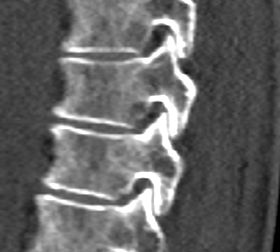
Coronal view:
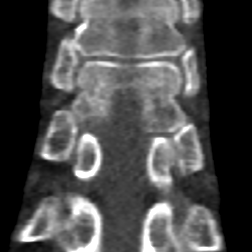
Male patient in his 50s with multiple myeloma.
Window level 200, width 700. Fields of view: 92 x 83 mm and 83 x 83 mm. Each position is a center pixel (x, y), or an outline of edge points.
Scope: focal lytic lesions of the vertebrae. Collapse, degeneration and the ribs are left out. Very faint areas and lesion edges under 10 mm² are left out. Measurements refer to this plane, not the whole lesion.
Spine CT, one level in sagittal and coronal reformats, standard (polyenergetic) image; non-contrast, dual-layer spectral CT.
Region: thoracic spine.
Centered on T8. Neighbors in view: T7, T9 and T10.
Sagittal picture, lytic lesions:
| Finding | Size | Location |
|---|---|---|
| focal osteolytic lesion | 6 mm | center (137, 108) |
| focal osteolytic lesion | 11 mm, mean about 110 HU | center (90, 144) |
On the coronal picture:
| Label | Size on this cut | Position |
|---|---|---|
| focal osteolytic lesion | 9 mm | center (163, 107) |
| focal osteolytic lesion | 4 mm | center (85, 233) |
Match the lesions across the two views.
Sagittal center (137, 108) matches coronal center (163, 107); AP 5 mm, transverse 7 mm, craniocaudal 8 mm.